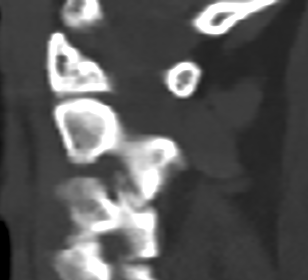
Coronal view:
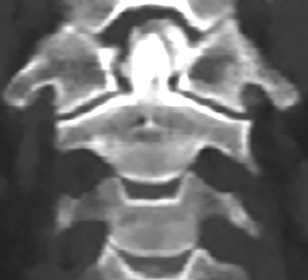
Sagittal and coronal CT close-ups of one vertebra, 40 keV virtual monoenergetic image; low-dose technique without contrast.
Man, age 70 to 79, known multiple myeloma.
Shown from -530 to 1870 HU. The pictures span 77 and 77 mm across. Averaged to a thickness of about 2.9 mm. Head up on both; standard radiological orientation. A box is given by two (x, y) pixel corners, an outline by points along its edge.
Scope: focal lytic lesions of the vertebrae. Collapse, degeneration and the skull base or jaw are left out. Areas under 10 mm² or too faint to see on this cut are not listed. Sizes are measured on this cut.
Cervical spine.
The pictures are centered on C2. Neighbors in view: C1, C3 and C4.
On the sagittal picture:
No focal lytic lesion is marked on this image.
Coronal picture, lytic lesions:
No focal lytic lesion is marked on this image.